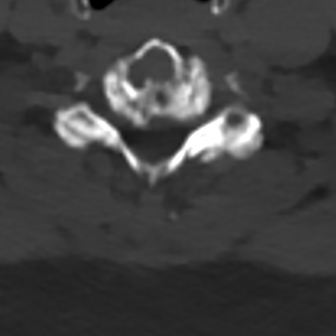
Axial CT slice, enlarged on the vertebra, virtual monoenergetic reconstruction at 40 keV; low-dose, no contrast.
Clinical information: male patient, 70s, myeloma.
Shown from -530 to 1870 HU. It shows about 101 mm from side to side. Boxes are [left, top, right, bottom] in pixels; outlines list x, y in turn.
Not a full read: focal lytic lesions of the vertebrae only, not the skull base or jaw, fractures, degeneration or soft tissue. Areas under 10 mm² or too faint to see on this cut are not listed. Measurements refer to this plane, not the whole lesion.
The slice lies in the cervical spine.
Lesions:
| Label | Size on this cut | Position |
|---|---|---|
| focal lytic lesion | 14 x 11 mm | [128, 49, 174, 87] |